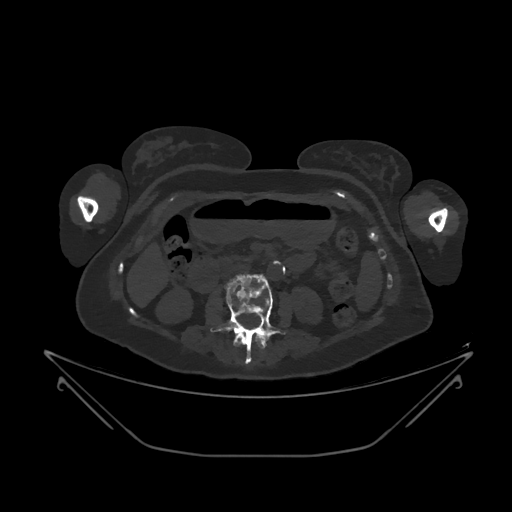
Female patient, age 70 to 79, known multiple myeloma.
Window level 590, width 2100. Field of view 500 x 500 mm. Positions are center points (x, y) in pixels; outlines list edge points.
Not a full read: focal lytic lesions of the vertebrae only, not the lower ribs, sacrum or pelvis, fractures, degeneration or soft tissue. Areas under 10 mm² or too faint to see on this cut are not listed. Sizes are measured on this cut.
Axial CT slice of the trunk, monoenergetic 40 keV image; low-dose technique without contrast.
Region: lumbar spine.
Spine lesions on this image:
| Label | Size on this cut | Position |
|---|---|---|
| focal lytic lesion | 27 by 10 mm | center (235, 298) |
| focal lytic lesion | 25 by 16 mm | seen as 3 separate areas, of which the first was measured, center (258, 297), center (256, 283) and center (265, 311) |